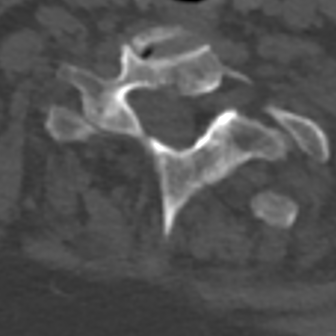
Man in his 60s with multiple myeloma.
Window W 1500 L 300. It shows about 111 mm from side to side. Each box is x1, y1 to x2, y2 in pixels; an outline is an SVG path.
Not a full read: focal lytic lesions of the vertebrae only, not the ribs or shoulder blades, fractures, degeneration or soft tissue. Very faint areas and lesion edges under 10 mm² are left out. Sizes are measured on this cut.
Axial CT slice, enlarged on the vertebra, conventional image; low-dose technique without contrast.
The slice lies in the cervical and thoracic spine.
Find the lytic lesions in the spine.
Lytic lesion, 6 by 4 mm, at x1=234 y1=134 x2=253 y2=147.
In all, one lytic lesion on this image.